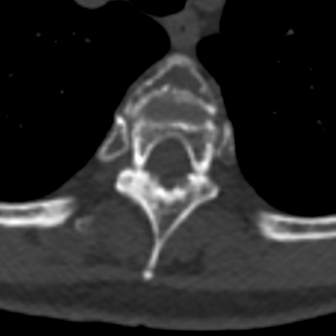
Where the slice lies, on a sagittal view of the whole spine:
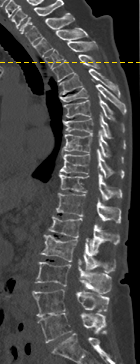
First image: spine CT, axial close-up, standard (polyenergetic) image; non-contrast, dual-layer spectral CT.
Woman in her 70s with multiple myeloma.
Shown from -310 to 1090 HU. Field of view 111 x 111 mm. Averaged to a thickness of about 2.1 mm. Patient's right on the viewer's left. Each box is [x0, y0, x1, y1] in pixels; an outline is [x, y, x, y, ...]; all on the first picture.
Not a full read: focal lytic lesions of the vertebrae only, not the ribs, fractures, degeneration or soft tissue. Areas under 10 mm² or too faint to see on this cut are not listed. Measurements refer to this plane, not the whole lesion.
The slice cuts parts of T3 and T4.
Spine lesions on this image:
Osteolytic lesion, 1.9 x 1.0 cm, outline [175, 67, 187, 68, 187, 71, 199, 83, 199, 91, 204, 94, 204, 98, 200, 98, 186, 87, 178, 87, 169, 82, 152, 90, 148, 89, 152, 83]; attenuation near 30 HU.